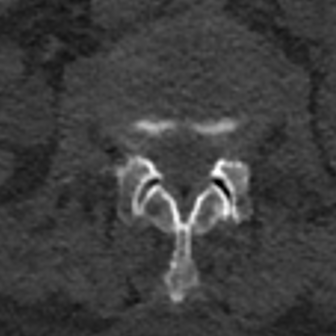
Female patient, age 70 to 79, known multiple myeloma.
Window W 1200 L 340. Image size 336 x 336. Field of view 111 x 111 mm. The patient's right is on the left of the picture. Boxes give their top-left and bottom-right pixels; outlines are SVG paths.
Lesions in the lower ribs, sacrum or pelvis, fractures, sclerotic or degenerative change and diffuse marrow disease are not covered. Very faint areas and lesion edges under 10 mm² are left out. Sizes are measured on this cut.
Spine CT, axial close-up, conventional image; non-contrast, dual-layer spectral CT.
The slice lies in the lumbar spine.
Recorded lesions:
| Finding | Size | Location |
|---|---|---|
| lytic lesion | 0.5 x 0.4 cm | x1=147 y1=201 x2=161 y2=214 |